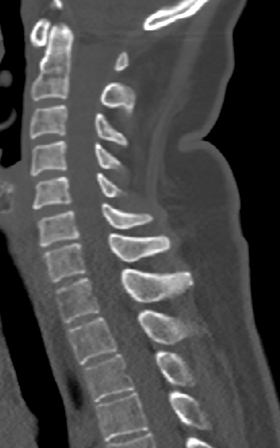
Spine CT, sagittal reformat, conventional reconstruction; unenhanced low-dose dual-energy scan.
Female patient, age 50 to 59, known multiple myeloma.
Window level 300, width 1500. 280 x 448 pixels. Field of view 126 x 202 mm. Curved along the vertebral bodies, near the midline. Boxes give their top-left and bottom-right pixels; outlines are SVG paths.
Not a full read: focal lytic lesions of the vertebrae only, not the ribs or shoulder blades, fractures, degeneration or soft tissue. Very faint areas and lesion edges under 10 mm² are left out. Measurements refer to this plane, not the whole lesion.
Levels shown: C1 to T5.
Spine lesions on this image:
Focal osteolytic lesion, 6 x 3 mm, at x1=45 y1=74 x2=57 y2=80. Focal osteolytic lesion, 6 x 4 mm, at x1=62 y1=305 x2=72 y2=316. 6 x 3 mm focal osteolytic lesion, at x1=190 y1=408 x2=197 y2=420.
Total: three focal osteolytic lesions.